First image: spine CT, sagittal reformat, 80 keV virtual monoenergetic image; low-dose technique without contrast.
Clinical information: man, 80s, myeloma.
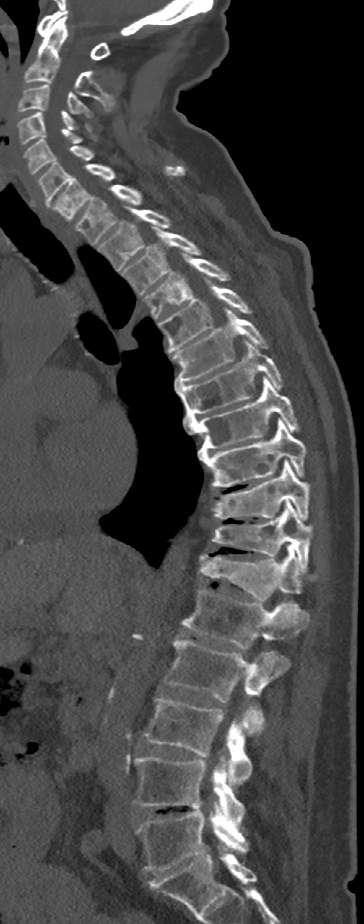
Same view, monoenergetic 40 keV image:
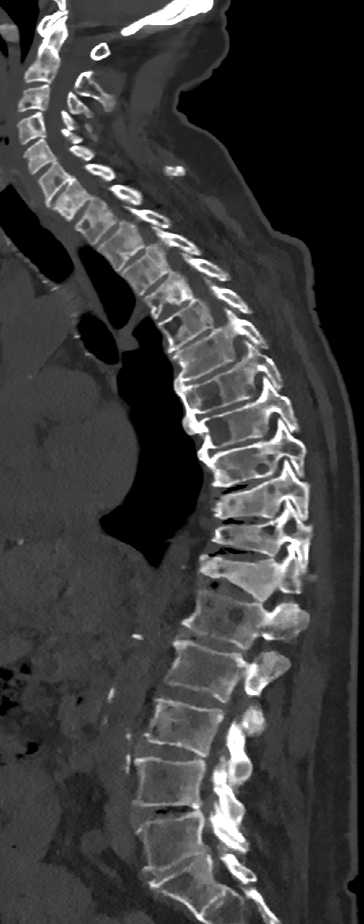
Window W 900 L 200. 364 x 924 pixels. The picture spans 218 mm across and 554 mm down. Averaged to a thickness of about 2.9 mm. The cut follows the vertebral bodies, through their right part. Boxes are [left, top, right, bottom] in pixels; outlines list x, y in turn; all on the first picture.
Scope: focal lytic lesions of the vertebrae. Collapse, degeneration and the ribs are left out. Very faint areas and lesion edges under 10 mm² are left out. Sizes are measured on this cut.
Levels shown: C1 to L5.
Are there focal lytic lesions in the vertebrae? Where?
- Focal osteolytic lesion, 7 by 4 mm, at [33, 118, 39, 129].
- Focal osteolytic lesion, 6 by 5 mm, at [54, 176, 61, 185].
- Focal osteolytic lesion, 6 by 5 mm, at [82, 220, 89, 228].
- Focal osteolytic lesion, 5 by 5 mm, at [152, 299, 159, 306].
- Focal osteolytic lesion, 13 by 10 mm, at [163, 316, 182, 336].
- Focal osteolytic lesion, 19 by 14 mm, outline [210, 382, 215, 382, 217, 384, 219, 388, 219, 395, 221, 397, 221, 404, 201, 409, 204, 399, 197, 389, 198, 387].
- Focal osteolytic lesion, 18 by 13 mm, outline [211, 418, 222, 418, 227, 421, 229, 432, 231, 435, 228, 440, 217, 445, 212, 443, 210, 437, 210, 429, 206, 425, 206, 421, 208, 421].
- Focal osteolytic lesion, 9 by 5 mm, at [227, 470, 240, 478].
- Focal osteolytic lesion, 8 by 6 mm, at [255, 464, 268, 473].
- Focal osteolytic lesion, 6 by 5 mm, at [267, 485, 275, 492].
- Focal osteolytic lesion, 10 by 6 mm, seen as 2 separate areas, of which the first was measured, [262, 525, 276, 537] and [221, 530, 229, 538].
- Focal osteolytic lesion, 8 by 6 mm, at [285, 520, 294, 532].
- Focal osteolytic lesion, 10 by 9 mm, at [228, 609, 243, 623].
- Focal osteolytic lesion, 7 by 3 mm, at [152, 726, 157, 737].